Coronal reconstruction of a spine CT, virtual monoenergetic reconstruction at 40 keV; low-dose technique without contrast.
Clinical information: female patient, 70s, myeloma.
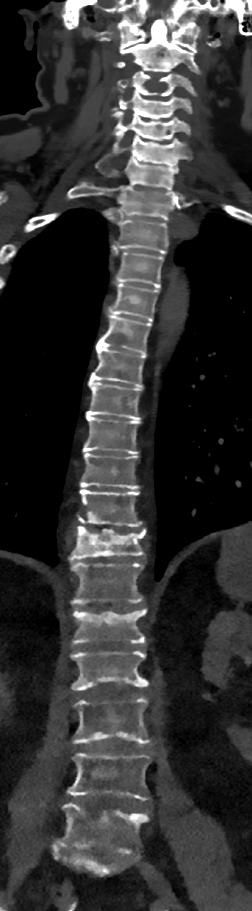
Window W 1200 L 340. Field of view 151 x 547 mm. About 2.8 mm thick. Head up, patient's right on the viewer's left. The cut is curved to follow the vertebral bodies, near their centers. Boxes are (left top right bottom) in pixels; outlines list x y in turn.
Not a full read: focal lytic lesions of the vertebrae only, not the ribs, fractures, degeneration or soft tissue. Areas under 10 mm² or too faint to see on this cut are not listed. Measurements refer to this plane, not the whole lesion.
The image shows C1 to L5.
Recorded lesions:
Focal osteolytic lesion, 5 by 4 mm, at (156 49 163 55). 16 by 9 mm focal osteolytic lesion, at (142 79 168 93). Focal osteolytic lesion, 14 by 8 mm, at (105 333 127 346). Focal osteolytic lesion, 10 by 6 mm, at (78 505 87 521). 5 by 3 mm focal osteolytic lesion, at (126 546 134 550).
Summary: five focal osteolytic lesions. The largest measures 16 by 9 mm.